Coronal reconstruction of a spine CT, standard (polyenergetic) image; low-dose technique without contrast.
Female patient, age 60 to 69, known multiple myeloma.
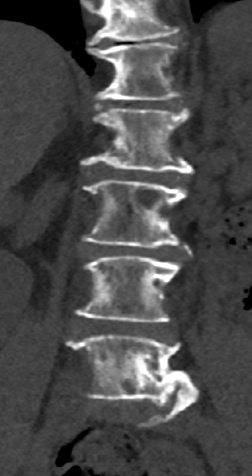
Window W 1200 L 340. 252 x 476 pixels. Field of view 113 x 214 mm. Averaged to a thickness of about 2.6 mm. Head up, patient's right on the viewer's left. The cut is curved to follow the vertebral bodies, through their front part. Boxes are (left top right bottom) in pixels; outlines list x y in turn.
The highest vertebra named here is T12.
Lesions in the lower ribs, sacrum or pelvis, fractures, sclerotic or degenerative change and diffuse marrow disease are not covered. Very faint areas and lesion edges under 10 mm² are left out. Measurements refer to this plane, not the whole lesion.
The image shows T12 to L5.
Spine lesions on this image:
- 11 mm focal lytic lesion, at (135 190 159 205).